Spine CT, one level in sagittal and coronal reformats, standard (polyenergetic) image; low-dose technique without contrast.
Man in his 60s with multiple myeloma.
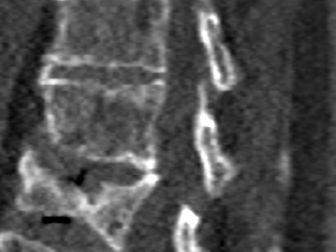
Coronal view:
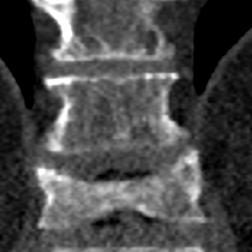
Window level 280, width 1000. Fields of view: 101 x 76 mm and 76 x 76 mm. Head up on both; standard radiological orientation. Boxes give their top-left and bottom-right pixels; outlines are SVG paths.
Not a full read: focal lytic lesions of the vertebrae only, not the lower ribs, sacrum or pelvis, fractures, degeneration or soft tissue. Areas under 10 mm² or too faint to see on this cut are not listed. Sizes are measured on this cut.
Thoracic and lumbar spine.
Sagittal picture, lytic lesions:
- 0.5 x 0.4 cm focal osteolytic lesion, at x1=136 y1=13 x2=148 y2=30.
- 0.7 x 0.3 cm focal osteolytic lesion, at x1=61 y1=133 x2=83 y2=144.
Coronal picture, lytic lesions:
- Partly shown focal osteolytic lesion, at x1=74 y1=0 x2=93 y2=40.
- 0.8 x 0.5 cm focal osteolytic lesion, at x1=133 y1=124 x2=154 y2=144.
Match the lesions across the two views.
Sagittal x1=61 y1=133 x2=83 y2=144 matches coronal x1=133 y1=124 x2=154 y2=144; AP 7 mm, transverse 6 mm, craniocaudal 6 mm.